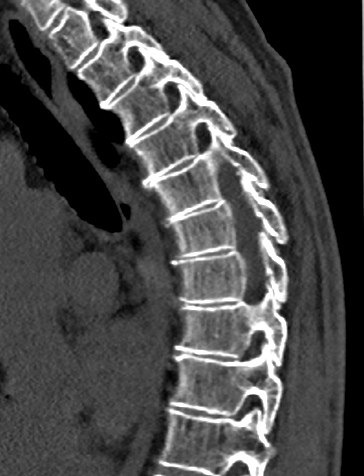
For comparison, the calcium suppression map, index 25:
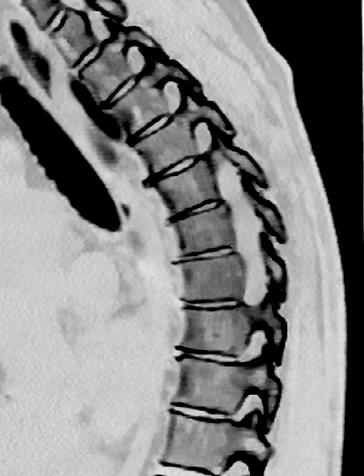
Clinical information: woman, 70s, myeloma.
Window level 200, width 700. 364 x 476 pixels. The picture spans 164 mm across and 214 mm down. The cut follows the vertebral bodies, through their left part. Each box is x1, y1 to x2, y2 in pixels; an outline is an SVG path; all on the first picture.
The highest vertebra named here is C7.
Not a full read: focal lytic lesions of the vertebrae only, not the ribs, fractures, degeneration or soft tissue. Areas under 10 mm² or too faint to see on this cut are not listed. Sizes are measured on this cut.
First image: sagittal reconstruction of a spine CT, conventional reconstruction; low-dose, no contrast.
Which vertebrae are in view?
Vertebrae in view: C7 to T10.
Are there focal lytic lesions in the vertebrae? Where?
12 x 5 mm osteolytic lesion, at x1=57 y1=37 x2=77 y2=58.
7 x 5 mm osteolytic lesion, in 2 parts (size of the first), x1=102 y1=77 x2=116 y2=88 and x1=93 y1=64 x2=102 y2=71.
5 x 4 mm osteolytic lesion, at x1=110 y1=48 x2=118 y2=58.
11 x 4 mm osteolytic lesion, at x1=131 y1=104 x2=144 y2=126.
8 x 4 mm osteolytic lesion, at x1=186 y1=172 x2=196 y2=187.
8 x 4 mm osteolytic lesion, at x1=218 y1=427 x2=226 y2=444.